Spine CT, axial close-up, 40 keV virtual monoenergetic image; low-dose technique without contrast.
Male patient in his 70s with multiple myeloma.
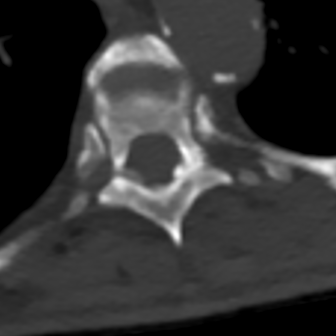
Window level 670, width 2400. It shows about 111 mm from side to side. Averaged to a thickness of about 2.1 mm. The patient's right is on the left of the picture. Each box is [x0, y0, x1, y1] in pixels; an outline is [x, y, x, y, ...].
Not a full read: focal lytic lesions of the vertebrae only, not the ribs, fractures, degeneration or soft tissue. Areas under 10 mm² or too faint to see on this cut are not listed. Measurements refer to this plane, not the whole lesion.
Thoracic spine.
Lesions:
No focal lytic lesion is marked on this image.